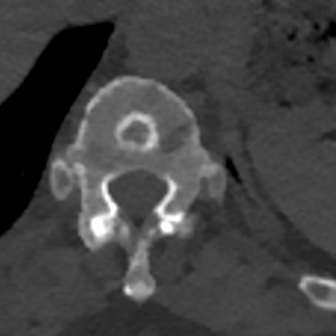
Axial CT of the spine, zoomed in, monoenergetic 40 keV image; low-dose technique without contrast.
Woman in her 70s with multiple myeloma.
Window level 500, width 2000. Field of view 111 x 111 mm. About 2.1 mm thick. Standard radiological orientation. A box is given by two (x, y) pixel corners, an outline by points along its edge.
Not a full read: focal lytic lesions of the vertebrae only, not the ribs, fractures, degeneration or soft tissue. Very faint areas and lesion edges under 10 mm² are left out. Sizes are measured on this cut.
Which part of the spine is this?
Region: thoracic spine.
Vertebra: (67, 76)-(208, 247).
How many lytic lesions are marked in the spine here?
One focal osteolytic lesion.
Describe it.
- 12 x 6 mm focal osteolytic lesion, outline (184, 125) (187, 126) (187, 132) (181, 135) (183, 143) (171, 152) (163, 152) (161, 144) (170, 131).